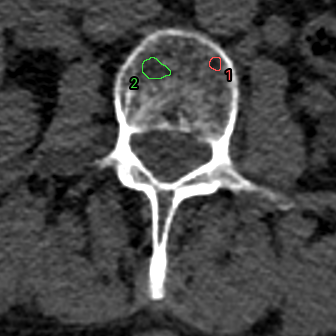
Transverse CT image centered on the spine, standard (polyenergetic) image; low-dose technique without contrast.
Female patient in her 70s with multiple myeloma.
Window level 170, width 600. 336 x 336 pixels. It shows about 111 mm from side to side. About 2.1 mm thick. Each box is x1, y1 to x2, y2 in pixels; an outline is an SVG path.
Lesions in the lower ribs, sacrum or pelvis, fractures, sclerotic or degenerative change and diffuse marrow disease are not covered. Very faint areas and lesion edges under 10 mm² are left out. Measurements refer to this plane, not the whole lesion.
The slice lies in the lumbar spine.
This is L2.
Vertebra: x1=105 y1=30 x2=286 y2=297.
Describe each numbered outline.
1. Lytic lesion, 4 by 3 mm, at x1=210 y1=58 x2=219 y2=69.
2. 9 by 6 mm lytic lesion, at x1=143 y1=58 x2=169 y2=77; about -10 HU inside.